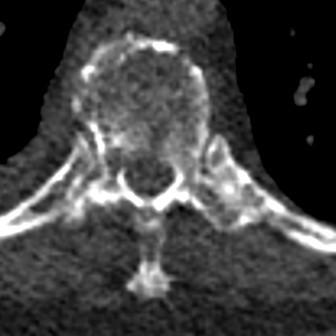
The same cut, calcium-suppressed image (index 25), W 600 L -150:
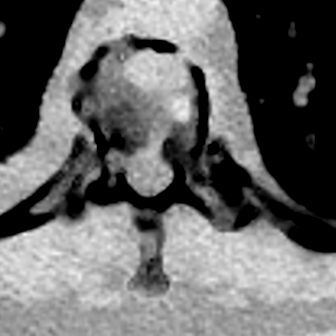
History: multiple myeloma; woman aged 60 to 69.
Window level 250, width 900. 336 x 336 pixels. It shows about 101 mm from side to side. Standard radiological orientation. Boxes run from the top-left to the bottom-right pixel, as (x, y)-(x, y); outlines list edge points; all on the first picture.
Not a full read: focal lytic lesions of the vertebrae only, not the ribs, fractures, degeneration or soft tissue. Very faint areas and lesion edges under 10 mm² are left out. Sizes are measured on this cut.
Top picture: axial CT of the spine, zoomed in, conventional reconstruction; non-contrast, dual-layer spectral CT.
Region: thoracic spine.
Vertebra: (65, 34)-(243, 231).
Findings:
Focal lytic lesion, 5 x 3 mm, at (109, 154)-(120, 169). Focal lytic lesion, 20 x 12 mm, seen as 2 separate areas, of which the first was measured, (121, 50)-(188, 90) and (166, 96)-(188, 123); attenuation near 50 HU. 14 x 6 mm focal lytic lesion, outline (163, 118) (168, 119) (168, 133) (159, 154) (141, 156) (142, 151) (150, 148) (150, 126) (158, 124); attenuation near 60 HU.
In all, three focal lytic lesions on this image. The largest measures 20 x 12 mm.